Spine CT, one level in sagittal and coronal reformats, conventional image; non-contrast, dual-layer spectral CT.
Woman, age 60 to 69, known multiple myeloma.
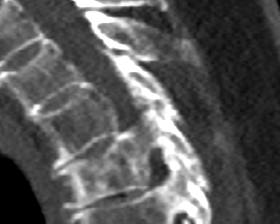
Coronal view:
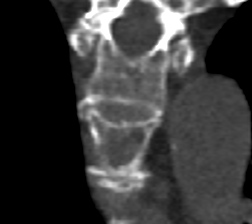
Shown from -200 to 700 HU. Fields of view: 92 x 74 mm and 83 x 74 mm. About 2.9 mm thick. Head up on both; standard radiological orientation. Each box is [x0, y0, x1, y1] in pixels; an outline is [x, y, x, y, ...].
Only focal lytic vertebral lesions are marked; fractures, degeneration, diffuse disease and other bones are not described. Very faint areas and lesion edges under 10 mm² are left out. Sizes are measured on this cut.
Region: thoracic spine.
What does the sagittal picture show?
Focal lytic lesion, partly visible, at [0, 38, 10, 58].
Focal lytic lesion, 8 mm, outline [62, 115, 68, 116, 73, 121, 75, 132, 69, 136, 61, 136, 54, 129, 52, 121].
Focal lytic lesion, 5 mm, at [89, 88, 102, 101].
Focal lytic lesion, 10 mm, outline [120, 157, 125, 161, 129, 172, 120, 175, 118, 180, 128, 183, 110, 185, 107, 174, 121, 171, 118, 164].
Focal lytic lesion, partly visible, at [127, 212, 146, 223].
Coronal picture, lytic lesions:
- Focal lytic lesion, 16 mm, outline [134, 129, 143, 131, 143, 141, 135, 148, 126, 150, 128, 158, 124, 163, 110, 164, 106, 158, 105, 147, 110, 141, 109, 134, 114, 131, 122, 138, 128, 136].
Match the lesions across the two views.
Sagittal [52, 115, 75, 136] matches coronal [105, 129, 143, 164]; AP 8 mm, transverse 13 mm, craniocaudal 12 mm.